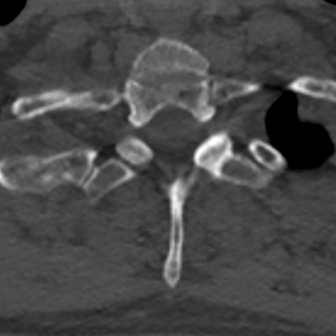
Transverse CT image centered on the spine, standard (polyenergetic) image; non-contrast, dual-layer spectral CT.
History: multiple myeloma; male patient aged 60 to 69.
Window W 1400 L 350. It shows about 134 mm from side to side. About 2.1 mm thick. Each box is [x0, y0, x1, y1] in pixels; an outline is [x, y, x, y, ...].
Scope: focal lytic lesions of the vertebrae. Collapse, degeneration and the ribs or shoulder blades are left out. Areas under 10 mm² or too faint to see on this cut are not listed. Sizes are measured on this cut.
Cervical and thoracic spine.
Levels in the slice: C7, T1 and T2.
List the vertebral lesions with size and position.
[{"label": "focal osteolytic lesion", "size": "6 mm", "location": "[145, 95, 156, 107]"},
{"label": "focal osteolytic lesion", "size": "8 mm", "location": "[180, 90, 199, 101]"}]